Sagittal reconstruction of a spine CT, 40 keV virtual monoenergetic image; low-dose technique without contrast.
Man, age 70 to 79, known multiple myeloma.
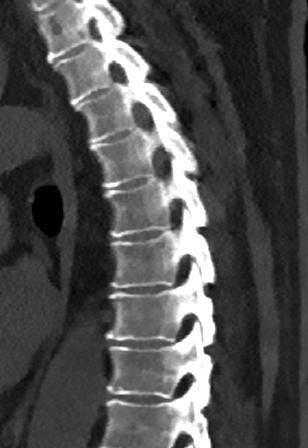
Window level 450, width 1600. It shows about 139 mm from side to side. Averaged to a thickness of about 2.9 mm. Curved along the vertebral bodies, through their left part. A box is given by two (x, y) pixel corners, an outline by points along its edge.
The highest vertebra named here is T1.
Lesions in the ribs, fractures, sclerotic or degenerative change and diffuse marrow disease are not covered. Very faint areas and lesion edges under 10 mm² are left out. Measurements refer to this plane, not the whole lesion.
The image shows T1 to T10.
Levels:
T1: (32, 0)-(55, 10)
T2: (37, 0)-(122, 60)
T3: (56, 24)-(148, 103)
T4: (76, 69)-(177, 142)
T5: (91, 115)-(196, 186)
T6: (105, 160)-(205, 236)
T7: (111, 210)-(215, 287)
T8: (106, 265)-(216, 344)
T9: (108, 323)-(211, 405)
T10: (102, 385)-(209, 447)
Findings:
[{"label": "osteolytic lesion", "size": "8 x 5 mm", "location": "(50, 18)-(61, 34)"}]